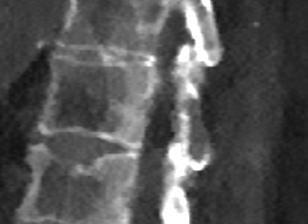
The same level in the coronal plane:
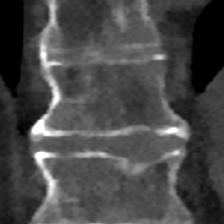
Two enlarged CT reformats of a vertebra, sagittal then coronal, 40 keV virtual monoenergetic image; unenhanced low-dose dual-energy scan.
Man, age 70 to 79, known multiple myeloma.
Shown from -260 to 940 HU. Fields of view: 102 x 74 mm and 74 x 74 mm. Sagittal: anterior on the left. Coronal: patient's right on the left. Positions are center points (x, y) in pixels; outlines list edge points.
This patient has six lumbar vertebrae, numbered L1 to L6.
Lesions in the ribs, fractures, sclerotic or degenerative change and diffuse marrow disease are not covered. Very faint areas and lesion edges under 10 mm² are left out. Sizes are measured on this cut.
Thoracic spine.
Centered on T11. Also in view: T10 and T12.
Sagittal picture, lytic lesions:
[{"label": "focal lytic lesion", "size": "partly shown", "location": "center (94, 13)"},
{"label": "focal lytic lesion", "size": "0.7 x 0.4 cm", "location": "center (154, 11)"},
{"label": "focal lytic lesion", "size": "1.7 x 1.3 cm", "location": "center (80, 110)"},
{"label": "focal lytic lesion", "size": "0.9 x 0.8 cm", "location": "outline (51, 163) (58, 164) (58, 174) (63, 176) (65, 184) (57, 180) (54, 173) (51, 173) (49, 177) (56, 187) (41, 184) (41, 177)"}]
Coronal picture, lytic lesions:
[{"label": "focal lytic lesion", "size": "partly shown", "location": "center (83, 23)"},
{"label": "focal lytic lesion", "size": "1.0 x 0.7 cm", "location": "center (68, 83)"},
{"label": "focal lytic lesion", "size": "1.3 x 1.0 cm", "location": "center (137, 108)"},
{"label": "focal lytic lesion", "size": "0.5 x 0.4 cm", "location": "center (162, 170)"}]
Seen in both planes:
The lesion at center (80, 110) (sagittal) is the one at center (137, 108) (coronal): 16 mm front to back, 11 mm side to side, 14 mm tall.